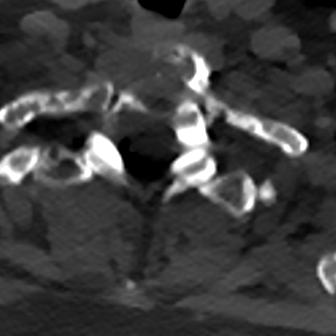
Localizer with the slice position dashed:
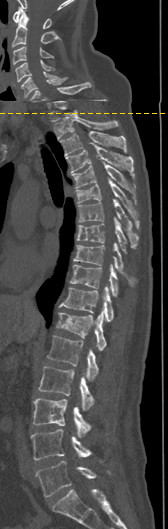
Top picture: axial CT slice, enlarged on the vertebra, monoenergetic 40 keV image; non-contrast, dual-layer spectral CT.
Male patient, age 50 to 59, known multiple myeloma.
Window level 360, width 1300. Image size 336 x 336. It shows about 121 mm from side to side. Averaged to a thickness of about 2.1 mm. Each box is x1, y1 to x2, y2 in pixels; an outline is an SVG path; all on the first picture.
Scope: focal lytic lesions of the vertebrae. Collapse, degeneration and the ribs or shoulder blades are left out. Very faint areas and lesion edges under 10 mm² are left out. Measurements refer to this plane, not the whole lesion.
Levels in the slice: C7, T1 and T2.
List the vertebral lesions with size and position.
Focal lytic lesion, 15 x 10 mm, seen as 5 separate areas, of which the first was measured, outline M92 112L101 113L104 127L114 128L118 135L117 140H114L104 128L92 130L84 137L79 128Z, x1=141 y1=91 x2=172 y2=112, x1=162 y1=63 x2=193 y2=86, x1=113 y1=75 x2=134 y2=89 and x1=117 y1=109 x2=134 y2=121. 7 x 5 mm focal lytic lesion, at x1=59 y1=160 x2=73 y2=176.
Summary: two focal lytic lesions. The largest measures 15 x 10 mm.